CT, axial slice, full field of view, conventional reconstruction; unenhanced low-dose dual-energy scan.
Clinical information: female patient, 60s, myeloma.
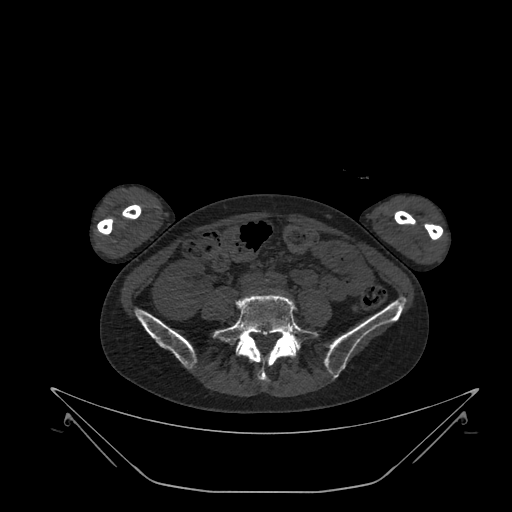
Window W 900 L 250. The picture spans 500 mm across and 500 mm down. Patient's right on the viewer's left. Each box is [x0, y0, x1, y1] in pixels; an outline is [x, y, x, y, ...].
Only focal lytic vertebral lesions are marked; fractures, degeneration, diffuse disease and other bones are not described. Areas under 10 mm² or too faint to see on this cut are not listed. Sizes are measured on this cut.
The slice lies in the lumbar spine.
Vertebra: [213, 296, 317, 379].
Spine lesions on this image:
- Focal lytic lesion, 0.8 x 0.4 cm, at [241, 314, 244, 321].
- Focal lytic lesion, 1.4 x 0.9 cm, at [258, 322, 271, 331]; attenuation near 60 HU.
- Focal lytic lesion, 1.0 x 0.7 cm, at [276, 311, 285, 318]; attenuation near 30 HU.